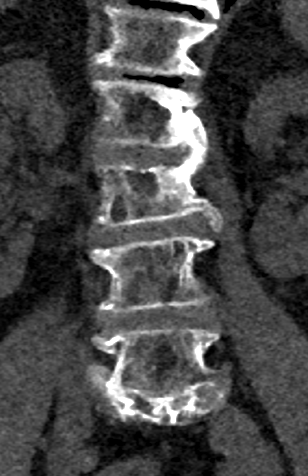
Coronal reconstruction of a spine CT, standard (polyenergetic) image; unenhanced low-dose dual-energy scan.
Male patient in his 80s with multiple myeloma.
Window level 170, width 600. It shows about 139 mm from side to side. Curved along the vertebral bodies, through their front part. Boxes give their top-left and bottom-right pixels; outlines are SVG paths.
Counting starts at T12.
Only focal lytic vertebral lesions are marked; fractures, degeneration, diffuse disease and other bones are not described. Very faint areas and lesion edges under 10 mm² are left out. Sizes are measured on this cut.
Vertebrae in view: T12 to L5.
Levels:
T12: x1=173 y1=0 x2=218 y2=17
L1: x1=93 y1=7 x2=216 y2=75
L2: x1=93 y1=81 x2=207 y2=152
L3: x1=97 y1=154 x2=218 y2=226
L4: x1=91 y1=237 x2=212 y2=311
L5: x1=91 y1=329 x2=222 y2=403
Spine lesions on this image:
22 x 18 mm focal lytic lesion, outline M137 93H142L154 101L160 109L168 112L164 129L155 139H150L144 133L134 134L128 129L124 116L126 111L124 104L128 98Z. 11 x 8 mm focal lytic lesion, at x1=110 y1=198 x2=127 y2=221. Focal lytic lesion, 16 x 10 mm, at x1=126 y1=171 x2=157 y2=195. 12 x 5 mm focal lytic lesion, at x1=162 y1=278 x2=177 y2=300. Focal lytic lesion, 14 x 11 mm, at x1=152 y1=345 x2=177 y2=375.
In all, five focal lytic lesions on this image. Largest: 22 x 18 mm.